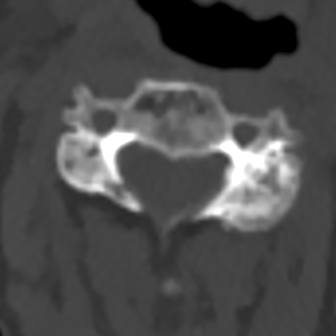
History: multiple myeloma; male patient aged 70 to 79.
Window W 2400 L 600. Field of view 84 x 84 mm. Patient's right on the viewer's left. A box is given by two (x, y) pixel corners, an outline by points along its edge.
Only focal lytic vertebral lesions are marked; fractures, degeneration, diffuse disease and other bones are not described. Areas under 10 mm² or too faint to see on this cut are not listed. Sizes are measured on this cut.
Spine CT, axial close-up, monoenergetic 40 keV image; low-dose, no contrast.
Region: cervical spine.
Level: C3.
Vertebra: (57, 79)-(298, 230).
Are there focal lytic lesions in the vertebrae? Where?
19 x 6 mm osteolytic lesion, outline (186, 90) (195, 91) (202, 101) (211, 103) (210, 106) (201, 113) (192, 103) (173, 105) (161, 116) (148, 109) (136, 108) (136, 103) (146, 94) (160, 101) (168, 91) (179, 94).
Total: one osteolytic lesion.